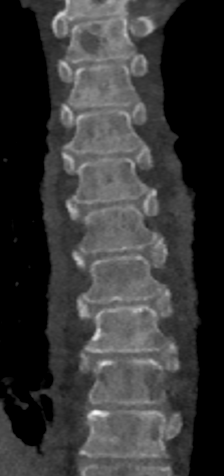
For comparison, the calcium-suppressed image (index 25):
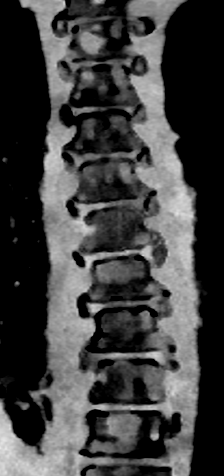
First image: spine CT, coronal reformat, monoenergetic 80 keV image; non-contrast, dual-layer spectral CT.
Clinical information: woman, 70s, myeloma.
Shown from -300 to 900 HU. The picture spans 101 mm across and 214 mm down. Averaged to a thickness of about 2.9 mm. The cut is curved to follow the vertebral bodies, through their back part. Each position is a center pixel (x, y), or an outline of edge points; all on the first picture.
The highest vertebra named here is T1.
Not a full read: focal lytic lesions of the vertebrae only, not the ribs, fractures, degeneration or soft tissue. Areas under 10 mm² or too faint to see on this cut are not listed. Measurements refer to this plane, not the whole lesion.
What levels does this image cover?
Levels shown: T1 to T11.
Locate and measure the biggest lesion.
Osteolytic lesion, 11 mm, at center (89, 42).
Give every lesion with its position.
- Osteolytic lesion, 11 mm, at center (89, 42).
- Osteolytic lesion, 5 mm, at center (87, 76).
- Osteolytic lesion, 5 mm, at center (89, 229).
- Osteolytic lesion, 6 mm, at center (101, 378).
- Osteolytic lesion, 9 mm, seen as 2 separate areas, of which the first was measured, center (152, 379) and center (154, 394).
- Osteolytic lesion, 8 mm, at center (154, 431).